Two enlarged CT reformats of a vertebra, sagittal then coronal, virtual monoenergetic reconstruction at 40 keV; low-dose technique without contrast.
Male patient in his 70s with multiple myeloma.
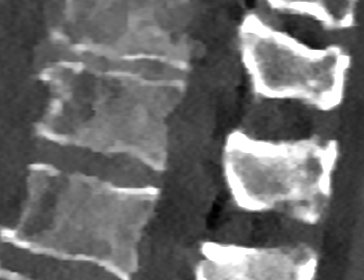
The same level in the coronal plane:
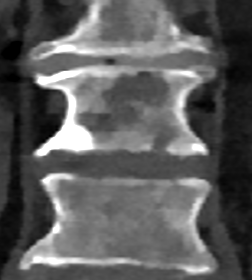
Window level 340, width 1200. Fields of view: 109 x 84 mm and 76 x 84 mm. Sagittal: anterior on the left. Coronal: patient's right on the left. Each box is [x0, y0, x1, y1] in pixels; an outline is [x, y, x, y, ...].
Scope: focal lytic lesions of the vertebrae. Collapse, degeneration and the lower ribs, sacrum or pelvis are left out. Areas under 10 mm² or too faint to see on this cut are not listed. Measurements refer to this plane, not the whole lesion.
Thoracic and lumbar spine.
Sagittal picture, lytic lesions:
Lytic lesion, partly visible, at [326, 0, 345, 15]. 15 x 13 mm lytic lesion, outline [84, 72, 103, 76, 111, 85, 121, 89, 116, 97, 108, 91, 99, 94, 91, 102, 94, 114, 89, 118, 79, 112, 79, 106, 72, 95, 76, 75]. Lytic lesion, 16 x 7 mm, outline [47, 191, 55, 193, 55, 208, 51, 211, 52, 222, 47, 229, 25, 235, 24, 229, 40, 212, 40, 198].
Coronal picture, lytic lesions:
28 x 14 mm lytic lesion, outline [140, 71, 150, 72, 163, 79, 169, 89, 165, 100, 159, 105, 140, 100, 130, 101, 129, 104, 139, 112, 140, 118, 128, 120, 118, 117, 114, 120, 112, 130, 92, 130, 87, 127, 82, 121, 82, 113, 109, 113, 111, 106, 102, 92, 112, 88, 116, 79, 127, 75, 132, 77].
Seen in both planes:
Sagittal [72, 72, 121, 118] matches coronal [82, 71, 169, 130]; AP 15 mm, transverse 26 mm, craniocaudal 18 mm.